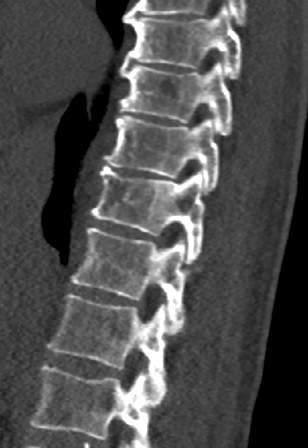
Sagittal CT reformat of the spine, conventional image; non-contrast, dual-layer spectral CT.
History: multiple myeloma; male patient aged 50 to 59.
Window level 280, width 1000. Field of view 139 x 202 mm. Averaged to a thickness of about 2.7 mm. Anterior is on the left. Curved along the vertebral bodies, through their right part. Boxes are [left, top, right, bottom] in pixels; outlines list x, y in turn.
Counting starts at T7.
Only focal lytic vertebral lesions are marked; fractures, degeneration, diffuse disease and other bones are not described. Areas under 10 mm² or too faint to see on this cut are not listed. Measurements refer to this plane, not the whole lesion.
Levels shown: T7 to L2.
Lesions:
Focal lytic lesion, 10 mm, at [160, 77, 176, 98]. Focal lytic lesion, 13 mm, outline [111, 180, 118, 180, 121, 183, 127, 183, 128, 185, 121, 201, 109, 204, 106, 197, 108, 193, 112, 191, 109, 184]. 7 mm focal lytic lesion, at [177, 197, 192, 211].
Summary: three focal lytic lesions. The largest measures 13 mm.